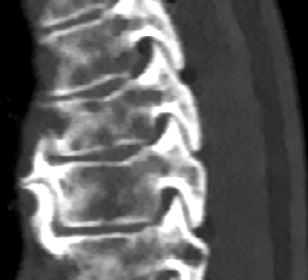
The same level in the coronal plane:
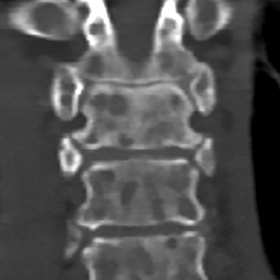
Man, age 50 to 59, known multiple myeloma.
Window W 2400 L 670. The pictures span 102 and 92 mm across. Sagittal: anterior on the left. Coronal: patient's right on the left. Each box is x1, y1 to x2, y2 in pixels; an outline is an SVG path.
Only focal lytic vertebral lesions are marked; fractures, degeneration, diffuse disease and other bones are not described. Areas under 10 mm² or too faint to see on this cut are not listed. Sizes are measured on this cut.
Two enlarged CT reformats of a vertebra, sagittal then coronal, virtual monoenergetic reconstruction at 40 keV; low-dose, no contrast.
The pictures show the thoracic spine.
Centered on T7. Also in view: T5, T6, T8 and T9.
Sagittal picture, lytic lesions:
Focal lytic lesion, 2.1 x 1.4 cm, outline M84 40L102 42L105 47L103 51L111 58H117L123 52L128 53L131 57L128 69L99 73L81 84L77 83L72 78L75 69L90 68L102 52L101 50L90 51L83 47L81 44Z. Focal lytic lesion, 0.8 x 0.6 cm, at x1=103 y1=16 x2=128 y2=35. 0.7 x 0.3 cm focal lytic lesion, at x1=81 y1=101 x2=102 y2=111. Focal lytic lesion, 0.8 x 0.5 cm, in 2 parts (size of the first), x1=130 y1=117 x2=150 y2=139 and x1=98 y1=132 x2=112 y2=144. 1.2 x 0.4 cm focal lytic lesion, at x1=124 y1=92 x2=161 y2=104. Focal lytic lesion, 2.0 x 1.7 cm, at x1=81 y1=167 x2=132 y2=220.
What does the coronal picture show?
0.6 x 0.4 cm focal lytic lesion, at x1=89 y1=57 x2=100 y2=74. Focal lytic lesion, 0.6 x 0.4 cm, at x1=159 y1=53 x2=172 y2=68. 1.2 x 0.6 cm focal lytic lesion, at x1=90 y1=95 x2=126 y2=114. 0.9 x 0.5 cm focal lytic lesion, at x1=146 y1=122 x2=171 y2=141. 0.9 x 0.5 cm focal lytic lesion, in 3 parts (size of the first), x1=94 y1=171 x2=114 y2=195, x1=121 y1=182 x2=136 y2=206 and x1=179 y1=197 x2=194 y2=217. Focal lytic lesion, 1.0 x 0.5 cm, at x1=148 y1=193 x2=163 y2=219. 1.0 x 0.8 cm focal lytic lesion, in 2 parts (size of the first), x1=126 y1=248 x2=154 y2=277 and x1=95 y1=259 x2=117 y2=279.
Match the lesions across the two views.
Sagittal x1=72 y1=40 x2=131 y2=84 matches coronal x1=89 y1=57 x2=100 y2=74; AP 20 mm, transverse 4 mm, craniocaudal 15 mm.
Sagittal x1=124 y1=92 x2=161 y2=104 matches coronal x1=90 y1=95 x2=126 y2=114; AP 12 mm, transverse 12 mm, craniocaudal 6 mm.